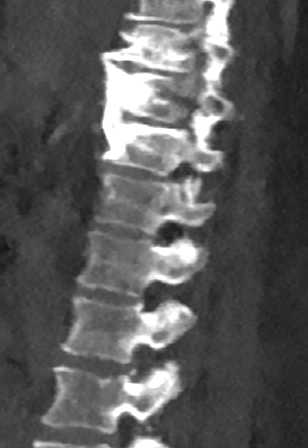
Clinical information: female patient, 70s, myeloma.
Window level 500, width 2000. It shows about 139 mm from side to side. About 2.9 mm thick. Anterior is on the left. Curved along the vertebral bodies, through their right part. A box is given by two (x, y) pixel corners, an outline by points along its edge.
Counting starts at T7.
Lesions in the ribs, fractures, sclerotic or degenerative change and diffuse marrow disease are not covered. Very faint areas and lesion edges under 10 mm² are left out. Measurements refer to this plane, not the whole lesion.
Sagittal reconstruction of a spine CT, 40 keV virtual monoenergetic image; low-dose technique without contrast.
Vertebrae in view: T7 to L3.
Lesions:
Osteolytic lesion, 8 by 4 mm, at (153, 107)-(170, 115).
Osteolytic lesion, 8 by 5 mm, at (137, 196)-(152, 207).